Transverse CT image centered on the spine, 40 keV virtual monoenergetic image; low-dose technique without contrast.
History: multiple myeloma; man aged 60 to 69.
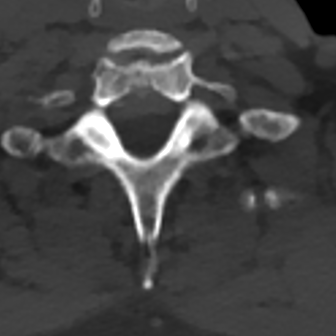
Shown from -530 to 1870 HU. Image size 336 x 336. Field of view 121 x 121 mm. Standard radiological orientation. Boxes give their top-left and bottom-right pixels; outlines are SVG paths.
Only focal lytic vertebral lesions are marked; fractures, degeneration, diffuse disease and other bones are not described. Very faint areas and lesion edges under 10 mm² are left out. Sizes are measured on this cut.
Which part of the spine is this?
Region: cervical and thoracic spine.
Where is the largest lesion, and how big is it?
No lytic lesion was outlined on this cut.